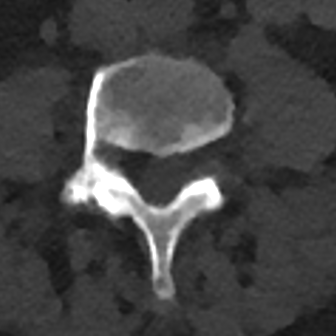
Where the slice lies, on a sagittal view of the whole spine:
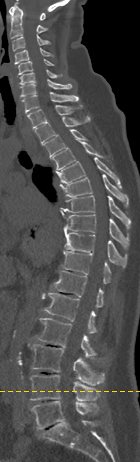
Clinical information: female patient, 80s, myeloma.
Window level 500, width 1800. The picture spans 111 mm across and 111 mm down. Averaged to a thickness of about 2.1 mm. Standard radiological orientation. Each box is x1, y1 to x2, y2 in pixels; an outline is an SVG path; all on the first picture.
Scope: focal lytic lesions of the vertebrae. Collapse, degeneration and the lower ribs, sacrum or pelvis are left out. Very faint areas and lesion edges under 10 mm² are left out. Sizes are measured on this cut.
First image: spine CT, axial close-up, monoenergetic 40 keV image; unenhanced low-dose dual-energy scan.
Level: L4.
Vertebra: x1=62 y1=56 x2=233 y2=299.
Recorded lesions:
No lytic lesion was outlined on this cut.